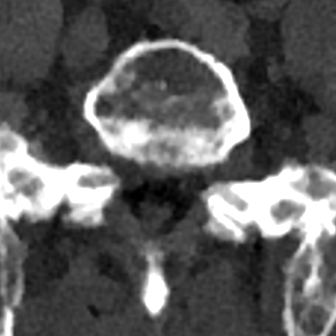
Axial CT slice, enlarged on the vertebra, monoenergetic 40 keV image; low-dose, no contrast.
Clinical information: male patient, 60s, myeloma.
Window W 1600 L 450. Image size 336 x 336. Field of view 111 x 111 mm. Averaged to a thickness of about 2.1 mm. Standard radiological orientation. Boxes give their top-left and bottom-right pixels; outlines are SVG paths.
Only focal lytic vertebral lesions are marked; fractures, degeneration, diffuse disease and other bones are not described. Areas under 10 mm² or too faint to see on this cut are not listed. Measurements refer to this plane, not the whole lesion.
Region: lumbar spine.
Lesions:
Focal lytic lesion, 43 x 20 mm, outline M165 48L191 54L219 79L222 90L206 94L205 88L200 86L186 94H168L162 80L146 81L130 90L131 97L142 108L141 115L125 117L121 102L114 104L108 115L96 114L100 96L112 98L131 89L137 79L134 69L137 58Z.
Summary: one focal lytic lesion.